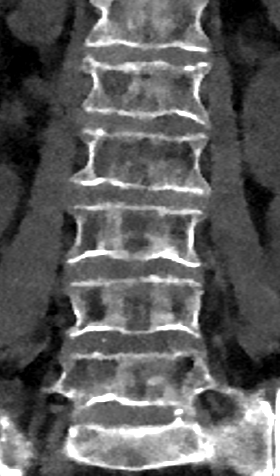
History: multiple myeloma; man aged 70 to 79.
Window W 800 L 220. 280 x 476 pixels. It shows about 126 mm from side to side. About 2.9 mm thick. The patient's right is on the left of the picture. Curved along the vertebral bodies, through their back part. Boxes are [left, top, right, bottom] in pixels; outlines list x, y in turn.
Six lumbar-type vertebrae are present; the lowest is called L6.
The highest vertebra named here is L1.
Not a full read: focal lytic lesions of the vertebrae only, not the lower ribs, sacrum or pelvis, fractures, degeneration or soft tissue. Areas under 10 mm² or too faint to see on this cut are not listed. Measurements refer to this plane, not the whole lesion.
Spine CT, coronal reformat, monoenergetic 40 keV image; unenhanced low-dose dual-energy scan.
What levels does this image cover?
Levels shown: L1 to L6.
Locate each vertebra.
L1: [85, 0, 208, 50]
L2: [83, 58, 208, 122]
L3: [73, 130, 207, 192]
L4: [68, 204, 201, 265]
L5: [68, 276, 201, 334]
L6: [52, 351, 216, 408]
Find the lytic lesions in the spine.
- Focal lytic lesion, partly visible, at [110, 0, 123, 11].
- Focal lytic lesion, 10 x 5 mm, at [170, 23, 188, 38].
- Focal lytic lesion, 13 x 10 mm, at [106, 70, 130, 93].
- Focal lytic lesion, 8 x 4 mm, at [175, 77, 192, 85].
- Focal lytic lesion, 14 x 11 mm, outline [182, 143, 188, 143, 191, 148, 188, 155, 193, 159, 193, 167, 188, 170, 184, 161, 178, 158, 165, 158, 167, 152, 172, 151, 179, 153, 182, 148].
- Focal lytic lesion, 20 x 12 mm, seen as 3 separate areas, of which the first was measured, [122, 211, 148, 252], [79, 219, 99, 251] and [172, 216, 190, 239].
- Focal lytic lesion, 15 x 10 mm, at [81, 287, 106, 320].
- Focal lytic lesion, 19 x 13 mm, outline [128, 291, 135, 294, 149, 294, 148, 299, 152, 301, 151, 305, 148, 307, 149, 317, 146, 317, 146, 309, 142, 304, 137, 306, 139, 311, 137, 317, 139, 320, 134, 322, 136, 325, 132, 327, 133, 330, 130, 330, 128, 324, 131, 322, 130, 320, 134, 315, 129, 312, 124, 312, 124, 308, 128, 305, 124, 302, 124, 297].
- Focal lytic lesion, 9 x 5 mm, at [172, 299, 182, 317].
- Focal lytic lesion, 7 x 5 mm, at [76, 359, 87, 372].
- Focal lytic lesion, 11 x 8 mm, at [127, 373, 145, 396].
- Focal lytic lesion, 14 x 7 mm, at [172, 357, 193, 384].